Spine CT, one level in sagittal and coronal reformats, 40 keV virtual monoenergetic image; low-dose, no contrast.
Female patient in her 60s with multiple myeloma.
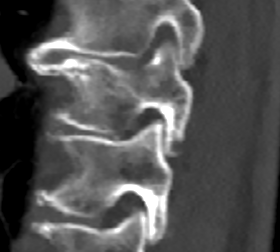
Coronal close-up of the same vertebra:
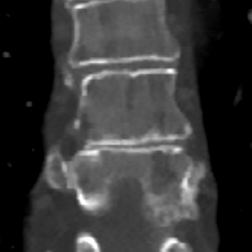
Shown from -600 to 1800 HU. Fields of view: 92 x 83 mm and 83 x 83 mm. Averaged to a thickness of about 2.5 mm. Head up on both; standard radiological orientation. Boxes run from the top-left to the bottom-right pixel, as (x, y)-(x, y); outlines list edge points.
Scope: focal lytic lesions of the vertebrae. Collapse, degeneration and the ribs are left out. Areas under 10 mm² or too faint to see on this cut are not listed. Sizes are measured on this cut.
Thoracic spine.
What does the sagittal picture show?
Osteolytic lesion, 8 x 5 mm, at (112, 34)-(134, 49).
Osteolytic lesion, 9 x 6 mm, outline (118, 105) (131, 105) (133, 112) (129, 114) (124, 125) (115, 127) (109, 116) (117, 110).
Osteolytic lesion, 10 x 4 mm, at (120, 165)-(151, 176).
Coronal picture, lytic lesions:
- Osteolytic lesion, 4 x 3 mm, at (77, 45)-(86, 58).
- Osteolytic lesion, 8 x 4 mm, at (80, 114)-(91, 137).
- Osteolytic lesion, 4 x 4 mm, at (87, 80)-(98, 91).
- Osteolytic lesion, 13 x 8 mm, outline (157, 151) (169, 157) (169, 168) (176, 173) (176, 180) (169, 182) (166, 189) (156, 189) (152, 184) (155, 180) (153, 178) (155, 161) (152, 154).
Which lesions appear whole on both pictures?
Sagittal (112, 34)-(134, 49) matches coronal (77, 45)-(86, 58); AP 7 mm, transverse 3 mm, craniocaudal 5 mm.
The lesion at (109, 105)-(133, 127) (sagittal) is the one at (80, 114)-(91, 137) (coronal): 8 mm front to back, 4 mm side to side, 8 mm tall.